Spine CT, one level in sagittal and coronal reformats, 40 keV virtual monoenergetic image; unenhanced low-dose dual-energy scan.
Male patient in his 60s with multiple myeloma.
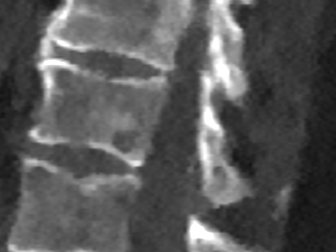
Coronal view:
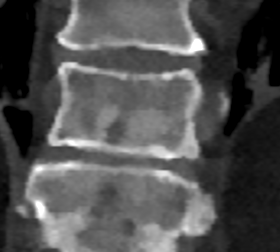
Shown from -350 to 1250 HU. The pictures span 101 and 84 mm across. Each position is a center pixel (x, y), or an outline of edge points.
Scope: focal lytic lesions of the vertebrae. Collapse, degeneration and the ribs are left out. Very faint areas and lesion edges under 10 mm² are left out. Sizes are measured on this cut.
Thoracic spine.
The pictures are centered on T11. Neighbors in view: T10 and T12.
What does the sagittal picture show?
Lytic lesion, partly shown, at center (125, 7). 9 by 6 mm lytic lesion, at center (126, 140).
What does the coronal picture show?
Lytic lesion, partly shown, at center (93, 8). Lytic lesion, 7 by 5 mm, at center (113, 131).
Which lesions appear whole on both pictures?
Sagittal center (126, 140) matches coronal center (113, 131); AP 8 mm, transverse 5 mm, craniocaudal 6 mm.